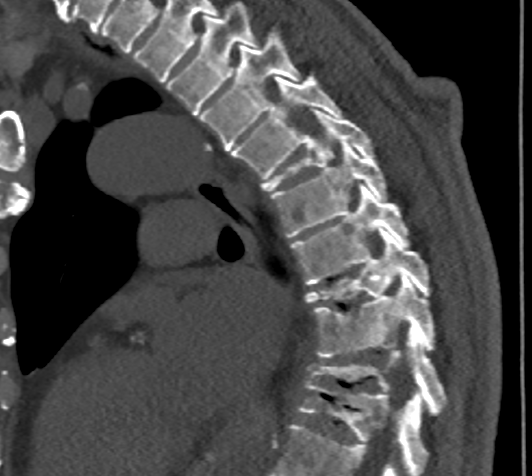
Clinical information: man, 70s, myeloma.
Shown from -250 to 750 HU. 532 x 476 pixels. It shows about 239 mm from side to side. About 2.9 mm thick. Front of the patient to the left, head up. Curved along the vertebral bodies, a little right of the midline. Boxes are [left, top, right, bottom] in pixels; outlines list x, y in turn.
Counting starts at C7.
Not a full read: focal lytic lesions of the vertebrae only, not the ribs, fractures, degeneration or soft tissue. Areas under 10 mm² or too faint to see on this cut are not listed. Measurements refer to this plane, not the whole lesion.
Sagittal reconstruction of a spine CT, standard (polyenergetic) image; low-dose technique without contrast.
The image shows C7 to L1.
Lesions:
- Osteolytic lesion, 0.9 x 0.4 cm, at [251, 143, 265, 161].
- Osteolytic lesion, 0.8 x 0.5 cm, at [292, 207, 303, 222].
- Osteolytic lesion, 0.6 x 0.5 cm, at [342, 224, 352, 234].
- Osteolytic lesion, 1.1 x 0.5 cm, at [293, 451, 313, 467].